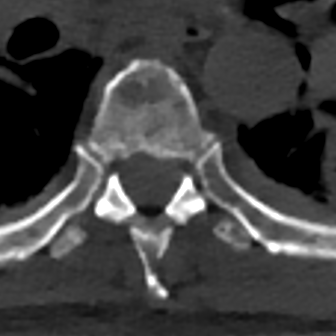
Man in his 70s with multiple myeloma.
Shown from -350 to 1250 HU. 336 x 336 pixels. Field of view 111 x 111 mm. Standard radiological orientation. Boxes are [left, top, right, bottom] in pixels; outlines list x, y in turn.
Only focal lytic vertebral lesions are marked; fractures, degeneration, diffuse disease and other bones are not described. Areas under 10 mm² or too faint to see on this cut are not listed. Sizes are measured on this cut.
Axial CT slice, enlarged on the vertebra, virtual monoenergetic reconstruction at 40 keV; low-dose, no contrast.
The slice lies in the thoracic spine.
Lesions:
1.6 x 0.8 cm focal osteolytic lesion, at [116, 80, 165, 106].
In all, one focal osteolytic lesion on this image.